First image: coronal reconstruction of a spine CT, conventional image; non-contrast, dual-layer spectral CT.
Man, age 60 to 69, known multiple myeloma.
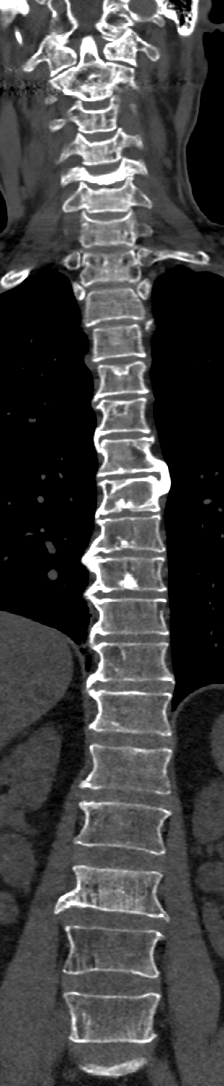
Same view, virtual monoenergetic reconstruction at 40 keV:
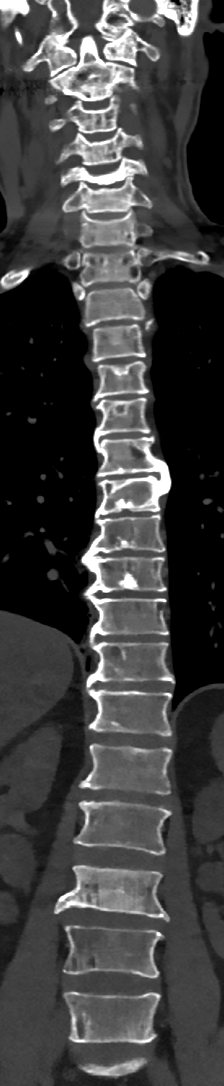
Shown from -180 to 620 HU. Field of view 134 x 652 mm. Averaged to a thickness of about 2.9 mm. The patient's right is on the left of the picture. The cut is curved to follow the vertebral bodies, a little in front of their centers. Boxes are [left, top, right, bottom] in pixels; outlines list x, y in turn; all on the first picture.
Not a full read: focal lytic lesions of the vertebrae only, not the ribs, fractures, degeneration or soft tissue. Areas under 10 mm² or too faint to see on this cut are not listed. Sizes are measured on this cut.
Vertebrae in view: C1 to L5.
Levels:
C1: [24, 28, 159, 76]
C2: [48, 36, 136, 102]
C3: [49, 96, 120, 132]
C4: [59, 128, 142, 165]
C5: [61, 157, 146, 185]
C6: [62, 179, 151, 212]
C7: [80, 212, 151, 247]
T1: [80, 250, 141, 285]
T2: [84, 288, 144, 326]
T3: [92, 325, 144, 360]
T4: [95, 361, 147, 396]
T5: [95, 398, 149, 440]
T6: [97, 438, 167, 475]
T7: [95, 476, 169, 516]
T8: [84, 515, 164, 558]
T9: [84, 558, 165, 594]
T10: [90, 597, 167, 639]
T11: [87, 642, 172, 686]
T12: [89, 690, 170, 735]
L1: [80, 744, 172, 794]
L2: [74, 801, 170, 854]
L3: [54, 866, 169, 919]
L4: [64, 925, 162, 977]
L5: [64, 992, 159, 1042]
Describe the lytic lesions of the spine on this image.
10 x 5 mm focal osteolytic lesion, at [77, 69, 91, 80]. Focal osteolytic lesion, 6 x 4 mm, at [106, 111, 113, 118]. 5 x 4 mm focal osteolytic lesion, at [107, 152, 115, 158]. Focal osteolytic lesion, 4 x 3 mm, at [90, 258, 95, 263]. Focal osteolytic lesion, 6 x 5 mm, at [131, 267, 138, 276]. 7 x 3 mm focal osteolytic lesion, at [134, 339, 138, 350]. Focal osteolytic lesion, 11 x 7 mm, at [129, 445, 144, 460]; about 10 HU inside. 6 x 3 mm focal osteolytic lesion, at [157, 603, 162, 611]. Focal osteolytic lesion, 5 x 3 mm, at [87, 957, 92, 964]. Focal osteolytic lesion, 10 x 5 mm, at [77, 1021, 84, 1037].
Summary: ten focal osteolytic lesions.